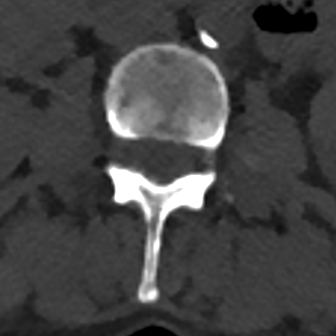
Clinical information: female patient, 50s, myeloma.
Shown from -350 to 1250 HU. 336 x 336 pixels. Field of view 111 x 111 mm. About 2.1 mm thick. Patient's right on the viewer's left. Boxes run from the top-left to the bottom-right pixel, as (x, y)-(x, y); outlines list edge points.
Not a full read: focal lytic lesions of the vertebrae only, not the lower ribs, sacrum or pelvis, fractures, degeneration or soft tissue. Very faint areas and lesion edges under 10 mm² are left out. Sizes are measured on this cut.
Spine CT, axial close-up, virtual monoenergetic reconstruction at 40 keV; non-contrast, dual-layer spectral CT.
Region: lumbar spine.
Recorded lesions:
No focal lytic lesion is marked on this image.